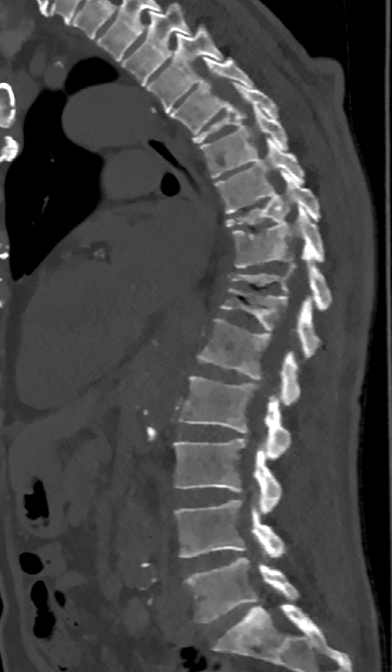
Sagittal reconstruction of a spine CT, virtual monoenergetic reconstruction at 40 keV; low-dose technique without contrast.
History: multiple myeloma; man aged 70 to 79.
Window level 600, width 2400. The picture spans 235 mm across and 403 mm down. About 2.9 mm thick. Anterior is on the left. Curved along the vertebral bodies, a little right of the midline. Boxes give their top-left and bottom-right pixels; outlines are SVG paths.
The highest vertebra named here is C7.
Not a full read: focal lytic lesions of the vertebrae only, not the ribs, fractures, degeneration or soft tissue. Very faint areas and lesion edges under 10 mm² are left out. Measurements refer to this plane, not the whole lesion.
Levels shown: C7 to L5.
Vertebrae:
C7: x1=51 y1=0 x2=80 y2=21
T1: x1=67 y1=0 x2=116 y2=38
T2: x1=97 y1=0 x2=160 y2=60
T3: x1=122 y1=3 x2=189 y2=86
T4: x1=148 y1=27 x2=221 y2=112
T5: x1=170 y1=58 x2=252 y2=134
T6: x1=193 y1=83 x2=277 y2=142
T7: x1=200 y1=108 x2=287 y2=176
T8: x1=215 y1=139 x2=304 y2=212
T9: x1=226 y1=174 x2=319 y2=225
T10: x1=233 y1=208 x2=322 y2=266
T11: x1=232 y1=247 x2=330 y2=309
T12: x1=221 y1=289 x2=319 y2=357
L1: x1=198 y1=319 x2=300 y2=404
L2: x1=178 y1=376 x2=290 y2=459
L3: x1=174 y1=439 x2=280 y2=512
L4: x1=175 y1=500 x2=283 y2=557
L5: x1=187 y1=558 x2=298 y2=622
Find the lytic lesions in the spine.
[{"label": "focal osteolytic lesion", "size": "8 by 5 mm", "location": "x1=216 y1=155 x2=225 y2=166"},
{"label": "focal osteolytic lesion", "size": "7 by 5 mm", "location": "x1=226 y1=339 x2=233 y2=350"}]